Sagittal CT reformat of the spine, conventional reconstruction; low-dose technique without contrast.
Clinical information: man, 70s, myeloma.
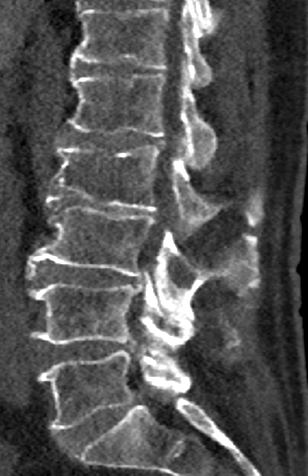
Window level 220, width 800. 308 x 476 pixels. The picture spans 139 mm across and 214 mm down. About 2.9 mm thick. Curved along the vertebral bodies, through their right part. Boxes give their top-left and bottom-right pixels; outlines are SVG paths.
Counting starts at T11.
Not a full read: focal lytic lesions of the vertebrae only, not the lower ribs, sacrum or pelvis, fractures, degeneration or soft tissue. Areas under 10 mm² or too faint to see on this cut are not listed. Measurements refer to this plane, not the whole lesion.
The image shows T11 to L5.
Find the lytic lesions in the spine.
Focal lytic lesion, 7 by 4 mm, at x1=81 y1=106 x2=91 y2=121. 12 by 9 mm focal lytic lesion, at x1=171 y1=262 x2=193 y2=284. 14 by 10 mm focal lytic lesion, at x1=57 y1=368 x2=78 y2=397.
In all, three focal lytic lesions on this image. The largest measures 14 by 10 mm.